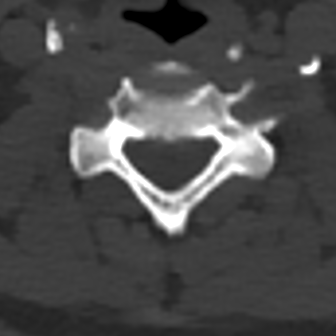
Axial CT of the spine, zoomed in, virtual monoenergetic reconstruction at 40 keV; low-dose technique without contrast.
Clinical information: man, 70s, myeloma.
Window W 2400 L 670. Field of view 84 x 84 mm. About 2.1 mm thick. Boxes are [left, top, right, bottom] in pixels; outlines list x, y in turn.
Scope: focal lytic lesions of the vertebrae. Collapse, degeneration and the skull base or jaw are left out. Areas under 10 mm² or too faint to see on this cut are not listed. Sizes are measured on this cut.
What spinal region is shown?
Cervical spine.
This is C5.
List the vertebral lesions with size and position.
No focal lytic lesion is marked on this image.